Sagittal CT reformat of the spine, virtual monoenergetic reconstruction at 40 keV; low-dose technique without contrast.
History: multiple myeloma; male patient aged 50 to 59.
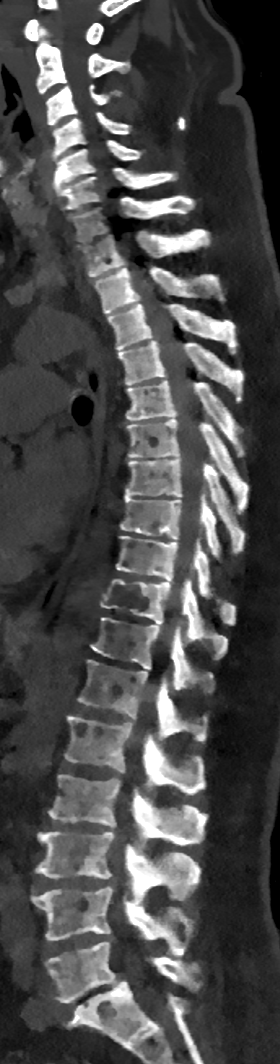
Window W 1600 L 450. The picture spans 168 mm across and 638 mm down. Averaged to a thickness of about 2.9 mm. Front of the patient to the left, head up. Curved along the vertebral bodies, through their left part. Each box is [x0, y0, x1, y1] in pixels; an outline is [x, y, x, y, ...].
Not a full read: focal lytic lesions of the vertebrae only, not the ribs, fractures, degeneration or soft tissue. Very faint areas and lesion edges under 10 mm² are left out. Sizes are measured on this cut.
Levels shown: C1 to L5.
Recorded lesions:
6 x 4 mm lytic lesion, at [102, 257, 111, 263]. 9 x 4 mm lytic lesion, seen as 2 separate areas, of which the first was measured, [151, 388, 162, 400] and [145, 407, 156, 412]. Lytic lesion, 11 x 6 mm, at [145, 432, 158, 447]. Lytic lesion, 8 x 5 mm, at [161, 473, 172, 484]. Lytic lesion, 5 x 3 mm, at [153, 521, 158, 528]. Lytic lesion, 5 x 3 mm, at [128, 542, 135, 547]. 26 x 16 mm lytic lesion, outline [115, 585, 138, 585, 140, 589, 139, 595, 141, 597, 147, 597, 149, 600, 147, 608, 143, 611, 139, 611, 137, 608, 126, 610, 124, 606, 107, 604, 112, 588]. Lytic lesion, 7 x 5 mm, seen as 2 separate areas, of which the first was measured, [106, 623, 114, 633] and [106, 636, 114, 641]. 8 x 6 mm lytic lesion, at [112, 684, 122, 697]. Lytic lesion, 4 x 3 mm, at [130, 677, 136, 682]. Lytic lesion, 10 x 8 mm, at [74, 723, 87, 737]. 7 x 6 mm lytic lesion, at [94, 727, 103, 737]. Lytic lesion, 6 x 4 mm, at [54, 909, 61, 916]. Lytic lesion, 9 x 6 mm, at [78, 897, 87, 911].
Total: 14 lytic lesions. Largest: 26 x 16 mm.